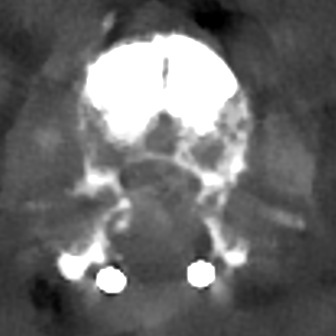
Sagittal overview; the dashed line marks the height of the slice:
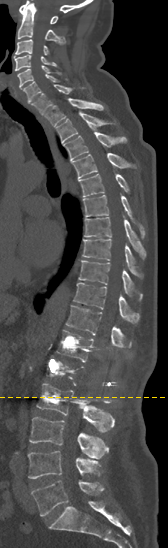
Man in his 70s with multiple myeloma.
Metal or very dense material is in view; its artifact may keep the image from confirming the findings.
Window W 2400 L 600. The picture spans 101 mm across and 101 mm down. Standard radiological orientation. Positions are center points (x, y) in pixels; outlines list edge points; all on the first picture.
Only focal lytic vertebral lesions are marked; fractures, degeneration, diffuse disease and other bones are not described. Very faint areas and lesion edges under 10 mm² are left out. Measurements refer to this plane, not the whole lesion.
Top picture: axial CT of the spine, zoomed in, monoenergetic 40 keV image; low-dose, no contrast.
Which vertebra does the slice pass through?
The slice passes through L2.
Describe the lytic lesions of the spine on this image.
No lytic lesion is recorded on this cut.